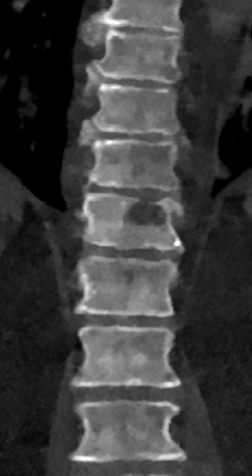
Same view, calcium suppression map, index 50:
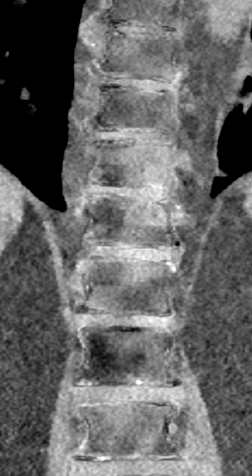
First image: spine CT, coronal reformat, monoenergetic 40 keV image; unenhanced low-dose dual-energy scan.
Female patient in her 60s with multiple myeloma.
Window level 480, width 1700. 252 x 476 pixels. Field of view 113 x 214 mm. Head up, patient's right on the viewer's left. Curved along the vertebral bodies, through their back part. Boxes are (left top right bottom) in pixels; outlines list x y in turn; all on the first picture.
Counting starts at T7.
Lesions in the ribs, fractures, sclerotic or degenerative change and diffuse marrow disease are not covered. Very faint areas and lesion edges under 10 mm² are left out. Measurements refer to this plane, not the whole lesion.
Vertebrae in view: T7 to L2.
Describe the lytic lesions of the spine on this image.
Focal lytic lesion, partly visible, at (158 0 176 7). 6 mm focal lytic lesion, at (163 48 172 60). 10 mm focal lytic lesion, at (152 146 170 164). Focal lytic lesion, 17 mm, at (128 199 163 224). 4 mm focal lytic lesion, at (93 424 102 433). Focal lytic lesion, 11 mm, at (145 407 163 428).
Summary: six focal lytic lesions.